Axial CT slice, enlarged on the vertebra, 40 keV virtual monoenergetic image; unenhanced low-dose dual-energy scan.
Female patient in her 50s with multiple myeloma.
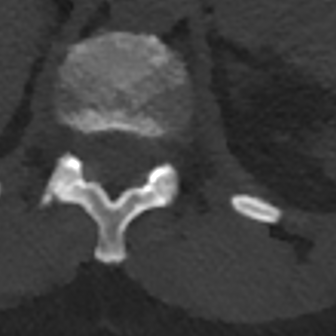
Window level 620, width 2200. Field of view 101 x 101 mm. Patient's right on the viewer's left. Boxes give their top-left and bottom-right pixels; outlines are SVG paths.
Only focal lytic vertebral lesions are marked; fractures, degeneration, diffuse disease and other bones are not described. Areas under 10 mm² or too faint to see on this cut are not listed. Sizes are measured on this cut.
Region: thoracic and lumbar spine.
Lesions:
No lytic lesion was outlined on this cut.